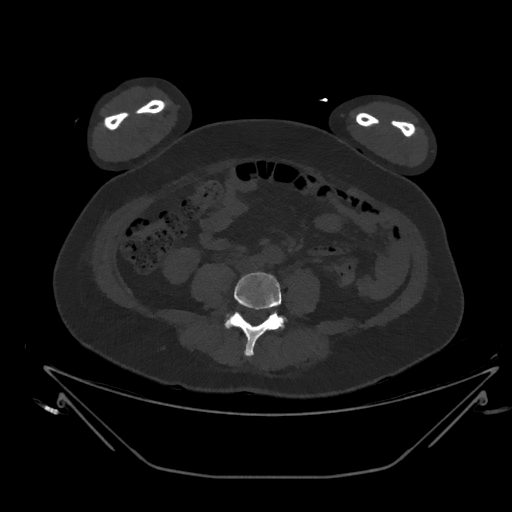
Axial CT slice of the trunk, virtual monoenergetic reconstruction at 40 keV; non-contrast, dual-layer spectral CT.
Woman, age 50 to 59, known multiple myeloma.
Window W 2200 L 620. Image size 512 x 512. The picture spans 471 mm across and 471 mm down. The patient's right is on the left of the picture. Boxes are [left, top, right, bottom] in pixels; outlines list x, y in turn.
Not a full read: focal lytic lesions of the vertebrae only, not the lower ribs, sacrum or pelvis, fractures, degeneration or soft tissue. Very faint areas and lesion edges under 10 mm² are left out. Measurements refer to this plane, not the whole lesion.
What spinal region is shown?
Lumbar spine.
Vertebra: [226, 272, 283, 355].
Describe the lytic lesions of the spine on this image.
No lytic lesion is recorded on this cut.